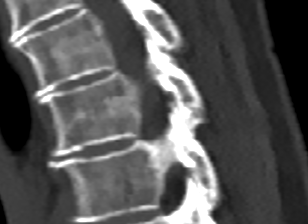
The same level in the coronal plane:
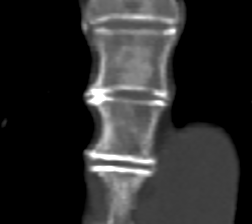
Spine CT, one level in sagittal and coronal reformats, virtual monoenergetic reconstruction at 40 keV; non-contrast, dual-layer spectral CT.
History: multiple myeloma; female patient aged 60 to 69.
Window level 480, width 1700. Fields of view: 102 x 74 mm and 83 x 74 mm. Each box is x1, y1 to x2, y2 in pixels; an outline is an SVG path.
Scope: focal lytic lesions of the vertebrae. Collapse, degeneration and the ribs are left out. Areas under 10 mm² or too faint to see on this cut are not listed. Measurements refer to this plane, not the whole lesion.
Thoracic spine.
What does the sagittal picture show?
Focal osteolytic lesion, 0.7 x 0.3 cm, at x1=20 y1=4 x2=29 y2=24.
Focal osteolytic lesion, 1.0 x 0.5 cm, at x1=44 y1=53 x2=58 y2=82.
Focal osteolytic lesion, 0.6 x 0.5 cm, at x1=56 y1=96 x2=73 y2=111.
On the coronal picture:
Focal osteolytic lesion, 0.7 x 0.4 cm, at x1=149 y1=67 x2=160 y2=88.
Focal osteolytic lesion, 0.6 x 0.4 cm, at x1=137 y1=106 x2=148 y2=121.
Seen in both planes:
Sagittal x1=44 y1=53 x2=58 y2=82 matches coronal x1=149 y1=67 x2=160 y2=88; AP 5 mm, transverse 4 mm, craniocaudal 10 mm.
The lesion at x1=56 y1=96 x2=73 y2=111 (sagittal) is the one at x1=137 y1=106 x2=148 y2=121 (coronal): 6 mm front to back, 4 mm side to side, 5 mm tall.